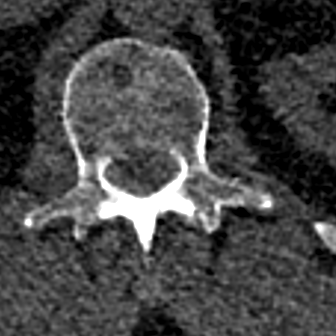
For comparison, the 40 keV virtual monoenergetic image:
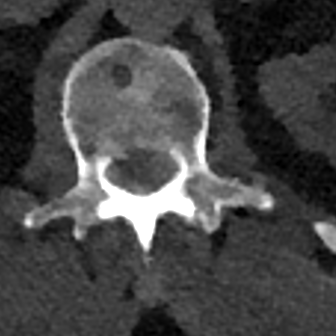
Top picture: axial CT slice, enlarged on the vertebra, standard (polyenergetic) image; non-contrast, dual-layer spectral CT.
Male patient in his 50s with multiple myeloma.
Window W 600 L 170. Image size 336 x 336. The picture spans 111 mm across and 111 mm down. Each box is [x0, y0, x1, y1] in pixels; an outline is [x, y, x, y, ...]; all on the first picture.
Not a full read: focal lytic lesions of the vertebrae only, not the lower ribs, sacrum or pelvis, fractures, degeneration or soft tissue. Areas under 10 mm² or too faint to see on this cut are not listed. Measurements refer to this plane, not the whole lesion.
The slice lies in the lumbar spine.
Level: L1.
Spine lesions on this image:
Lytic lesion, 5 mm, at [81, 143, 95, 156]. Lytic lesion, 9 mm, at [111, 62, 130, 88]; mean about -20 HU.
Total: two lytic lesions. Largest: 9 mm.